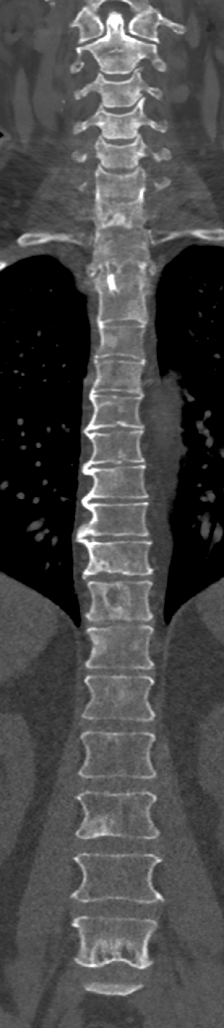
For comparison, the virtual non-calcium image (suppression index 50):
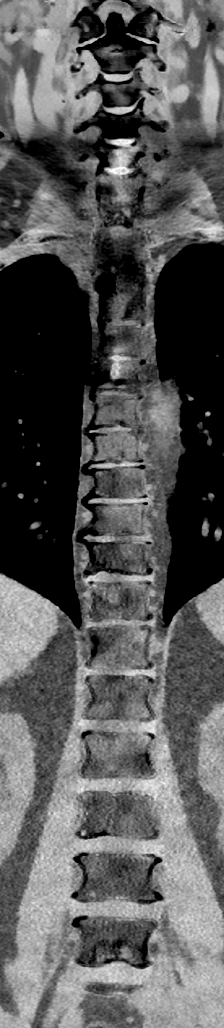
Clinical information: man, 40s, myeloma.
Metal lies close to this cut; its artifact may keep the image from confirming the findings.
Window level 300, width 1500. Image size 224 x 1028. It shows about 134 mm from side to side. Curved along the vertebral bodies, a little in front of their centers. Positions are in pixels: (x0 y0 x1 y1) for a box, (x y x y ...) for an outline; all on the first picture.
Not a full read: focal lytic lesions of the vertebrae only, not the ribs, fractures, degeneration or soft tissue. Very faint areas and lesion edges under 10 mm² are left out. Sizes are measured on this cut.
Top picture: spine CT, coronal reformat, conventional image; low-dose, no contrast.
Vertebrae in view: C1 to L5.
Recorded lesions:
[{"label": "lytic lesion", "size": "8 x 5 mm", "location": "(111 363 120 375)"},
{"label": "lytic lesion", "size": "9 x 7 mm", "location": "(107 589 118 602)", "density": "attenuation near 60 HU"},
{"label": "lytic lesion", "size": "8 x 6 mm", "location": "(121 947 132 958)"}]